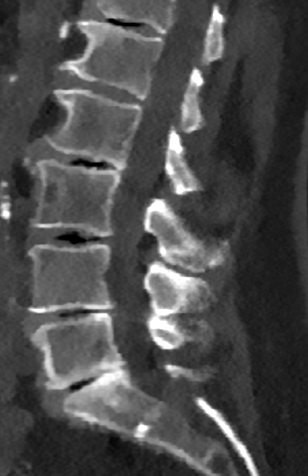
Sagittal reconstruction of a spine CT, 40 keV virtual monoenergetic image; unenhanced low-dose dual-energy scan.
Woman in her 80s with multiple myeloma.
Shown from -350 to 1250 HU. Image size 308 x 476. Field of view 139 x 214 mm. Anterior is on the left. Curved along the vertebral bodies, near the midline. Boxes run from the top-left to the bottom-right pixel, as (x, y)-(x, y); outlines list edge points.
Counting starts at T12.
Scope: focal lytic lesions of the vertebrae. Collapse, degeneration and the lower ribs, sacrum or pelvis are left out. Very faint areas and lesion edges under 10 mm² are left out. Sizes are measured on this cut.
The image shows T12 to L5.
Recorded lesions:
10 x 5 mm osteolytic lesion, at (45, 183)-(56, 202).
In all, one osteolytic lesion on this image.